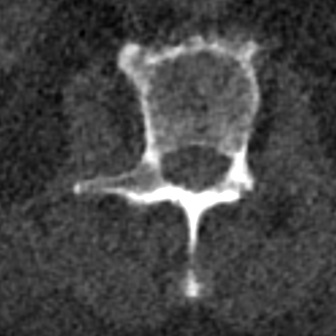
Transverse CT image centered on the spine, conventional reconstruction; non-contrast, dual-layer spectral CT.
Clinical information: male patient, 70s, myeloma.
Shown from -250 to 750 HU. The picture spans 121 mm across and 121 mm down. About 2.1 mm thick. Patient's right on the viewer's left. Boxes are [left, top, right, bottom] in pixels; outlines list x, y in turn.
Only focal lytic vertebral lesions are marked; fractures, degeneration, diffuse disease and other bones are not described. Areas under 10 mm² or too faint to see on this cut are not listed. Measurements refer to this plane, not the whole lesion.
Region: lumbar spine.
The vertebra's cross-section is at [74, 36, 260, 298].
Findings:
| Label | Size on this cut | Position |
|---|---|---|
| lytic lesion | 1.1 x 1.0 cm, about 30 HU inside | outline [175, 61, 181, 61, 187, 72, 184, 80, 179, 83, 179, 87, 172, 91, 165, 87, 166, 81, 158, 77, 158, 70, 165, 63] |